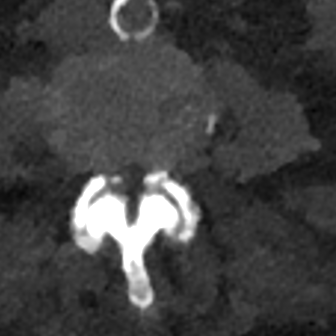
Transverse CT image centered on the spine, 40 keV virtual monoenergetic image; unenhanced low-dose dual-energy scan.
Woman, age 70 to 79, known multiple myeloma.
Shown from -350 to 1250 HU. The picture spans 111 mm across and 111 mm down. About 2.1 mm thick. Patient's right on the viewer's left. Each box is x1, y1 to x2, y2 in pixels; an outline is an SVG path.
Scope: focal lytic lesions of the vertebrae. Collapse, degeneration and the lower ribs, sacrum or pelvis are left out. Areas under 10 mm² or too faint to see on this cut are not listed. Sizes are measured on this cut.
Region: lumbar spine.
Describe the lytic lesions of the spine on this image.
No lytic lesion was outlined on this cut.